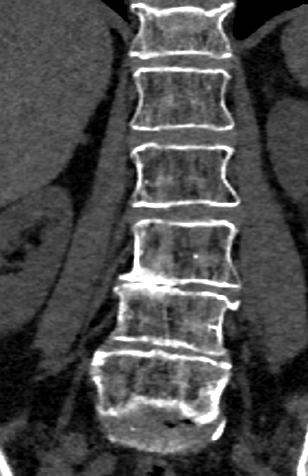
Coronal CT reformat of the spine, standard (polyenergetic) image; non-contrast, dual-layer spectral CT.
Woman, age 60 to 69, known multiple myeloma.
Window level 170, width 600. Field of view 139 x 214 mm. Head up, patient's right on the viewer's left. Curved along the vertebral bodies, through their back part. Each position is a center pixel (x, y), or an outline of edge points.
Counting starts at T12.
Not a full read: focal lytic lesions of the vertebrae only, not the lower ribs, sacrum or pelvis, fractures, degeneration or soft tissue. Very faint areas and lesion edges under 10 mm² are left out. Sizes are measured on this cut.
Levels shown: T12 to L5.
Spine lesions on this image:
[{"label": "focal osteolytic lesion", "size": "11 by 7 mm", "location": "center (151, 93)"},
{"label": "focal osteolytic lesion", "size": "9 by 4 mm", "location": "center (216, 96)"},
{"label": "focal osteolytic lesion", "size": "4 by 3 mm", "location": "center (217, 121)"},
{"label": "focal osteolytic lesion", "size": "14 by 10 mm", "location": "outline (144, 157) (148, 159) (162, 159) (166, 164) (158, 165) (155, 168) (155, 180) (153, 182) (148, 180) (141, 182) (143, 178) (143, 168) (145, 166)"},
{"label": "focal osteolytic lesion", "size": "5 by 4 mm", "location": "center (149, 190)"},
{"label": "focal osteolytic lesion", "size": "8 by 4 mm", "location": "center (190, 193)"},
{"label": "focal osteolytic lesion", "size": "6 by 4 mm", "location": "center (154, 241)"},
{"label": "focal osteolytic lesion", "size": "24 by 11 mm", "location": "center (182, 252)"},
{"label": "focal osteolytic lesion", "size": "9 by 6 mm", "location": "center (215, 271)"},
{"label": "focal osteolytic lesion", "size": "13 by 10 mm", "location": "seen as 3 separate areas, of which the first was measured, outline (170, 304) (174, 306) (178, 305) (180, 307) (179, 311) (181, 316) (185, 317) (176, 330) (170, 330) (169, 325) (165, 322) (157, 322) (166, 321) (169, 318) (167, 316) (167, 307), center (136, 305) and center (132, 331)"},
{"label": "focal osteolytic lesion", "size": "8 by 4 mm", "location": "center (130, 380)"},
{"label": "focal osteolytic lesion", "size": "18 by 8 mm", "location": "center (193, 381)"}]